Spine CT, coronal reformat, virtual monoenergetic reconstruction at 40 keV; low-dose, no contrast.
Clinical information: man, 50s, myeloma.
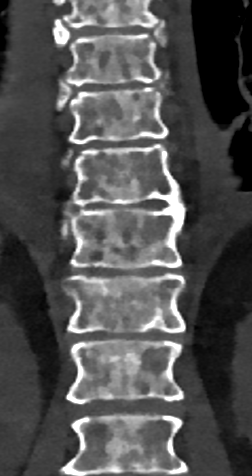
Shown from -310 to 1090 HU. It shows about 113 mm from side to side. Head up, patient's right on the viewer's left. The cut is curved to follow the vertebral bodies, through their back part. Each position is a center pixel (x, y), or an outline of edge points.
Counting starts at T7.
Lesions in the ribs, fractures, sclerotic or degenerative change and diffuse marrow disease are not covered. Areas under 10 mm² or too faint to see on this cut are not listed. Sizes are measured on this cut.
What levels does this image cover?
Levels shown: T7 to L2.
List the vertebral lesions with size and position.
10 x 4 mm lytic lesion, at center (95, 14).
Partly shown lytic lesion, at center (122, 5).
9 x 6 mm lytic lesion, in 3 parts (size of the first), center (86, 51), center (104, 60) and center (146, 68).
10 x 5 mm lytic lesion, at center (124, 68).
12 x 9 mm lytic lesion, in 4 parts (size of the first), center (90, 128), center (111, 110), center (150, 127) and center (90, 112).
24 x 15 mm lytic lesion, in 3 parts (size of the first), center (150, 172), outline (99, 152) (103, 152) (110, 157) (116, 157) (118, 163) (124, 167) (122, 170) (117, 168) (114, 170) (117, 175) (112, 184) (106, 182) (107, 176) (105, 174) (92, 178) (86, 175) (85, 172) (89, 167) (99, 170) (104, 163) (95, 158) and center (87, 189).
15 x 10 mm lytic lesion, in 4 parts (size of the first), center (156, 227), center (92, 233), center (95, 255) and center (131, 253).
17 x 11 mm lytic lesion, in 2 parts (size of the first), outline (69, 280) (78, 280) (80, 282) (79, 286) (82, 294) (101, 295) (93, 300) (94, 306) (91, 311) (82, 310) (82, 305) (85, 302) (78, 298) (75, 290) (70, 289) (67, 286) and center (81, 321).
4 x 3 mm lytic lesion, at center (126, 319).
13 x 8 mm lytic lesion, at center (167, 291).
12 x 7 mm lytic lesion, in 2 parts (size of the first), center (88, 361) and center (101, 379).
6 x 5 mm lytic lesion, at center (143, 388).
15 x 12 mm lytic lesion, at center (155, 361).
24 x 15 mm lytic lesion, in 2 parts (size of the first), outline (158, 420) (165, 420) (170, 423) (170, 435) (162, 443) (166, 447) (166, 451) (170, 454) (170, 460) (178, 463) (178, 465) (172, 465) (170, 468) (161, 466) (155, 449) (152, 450) (153, 452) (148, 457) (144, 454) (143, 442) (141, 441) (143, 436) (139, 433) (139, 430) (148, 421) and center (91, 445).